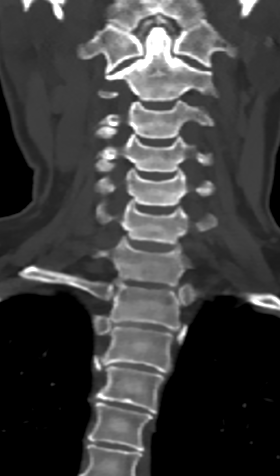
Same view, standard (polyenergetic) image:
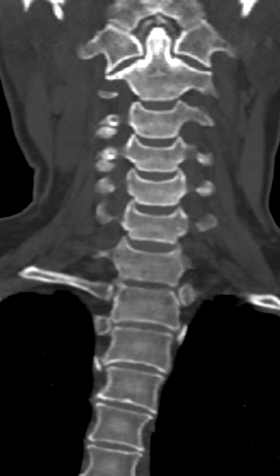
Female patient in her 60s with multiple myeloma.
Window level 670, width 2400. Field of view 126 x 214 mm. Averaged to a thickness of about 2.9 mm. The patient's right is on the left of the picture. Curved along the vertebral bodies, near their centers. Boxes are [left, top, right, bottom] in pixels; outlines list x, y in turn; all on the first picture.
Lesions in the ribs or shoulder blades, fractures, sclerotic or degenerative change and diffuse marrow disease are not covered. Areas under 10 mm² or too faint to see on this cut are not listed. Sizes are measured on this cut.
First image: coronal reconstruction of a spine CT, virtual monoenergetic reconstruction at 40 keV; low-dose technique without contrast.
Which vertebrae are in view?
The image shows C1 to T5.
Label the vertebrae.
C1: [79, 20, 234, 73]
C2: [99, 28, 213, 101]
C3: [102, 101, 212, 138]
C4: [99, 128, 212, 172]
C5: [96, 162, 214, 206]
C6: [96, 202, 217, 243]
C7: [95, 238, 188, 285]
T1: [109, 280, 180, 329]
T2: [103, 326, 171, 371]
T3: [96, 367, 164, 411]
T4: [88, 403, 151, 450]
T5: [81, 445, 141, 475]
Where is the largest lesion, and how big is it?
No lytic lesion was outlined on this cut.